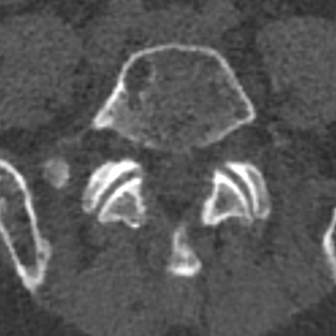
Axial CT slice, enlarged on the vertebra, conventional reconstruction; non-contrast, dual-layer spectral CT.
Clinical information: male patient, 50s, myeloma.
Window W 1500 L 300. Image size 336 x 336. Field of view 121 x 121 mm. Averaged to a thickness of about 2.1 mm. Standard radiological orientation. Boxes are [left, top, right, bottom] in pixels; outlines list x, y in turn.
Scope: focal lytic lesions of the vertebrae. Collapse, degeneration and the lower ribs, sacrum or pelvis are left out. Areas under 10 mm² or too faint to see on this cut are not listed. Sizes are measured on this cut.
Lumbar spine.
The vertebra's cross-section is at [93, 43, 255, 275].
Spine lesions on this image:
Focal lytic lesion, 1.8 x 0.8 cm, at [126, 59, 149, 108].
Total: one focal lytic lesion.